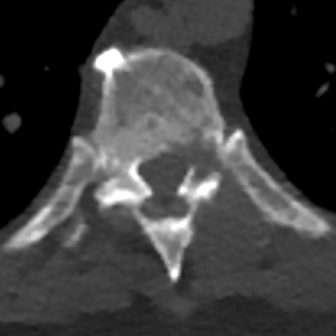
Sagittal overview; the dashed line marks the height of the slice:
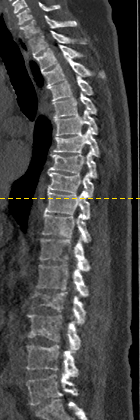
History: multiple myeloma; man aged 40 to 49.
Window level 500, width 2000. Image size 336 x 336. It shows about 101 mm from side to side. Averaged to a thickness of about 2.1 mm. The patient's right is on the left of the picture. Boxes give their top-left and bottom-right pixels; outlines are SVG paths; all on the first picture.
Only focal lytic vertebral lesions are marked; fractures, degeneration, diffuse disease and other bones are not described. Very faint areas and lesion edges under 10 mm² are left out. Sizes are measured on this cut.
First image: transverse CT image centered on the spine, 40 keV virtual monoenergetic image; non-contrast, dual-layer spectral CT.
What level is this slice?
Levels in the slice: T9 and T10.
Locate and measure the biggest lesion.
Focal lytic lesion, 1.5 x 1.0 cm, outline M197 128L200 145L212 151V167L203 178L194 177L196 167L188 155H179L174 150L176 143L188 146L197 137L192 131Z.
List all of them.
Focal lytic lesion, 1.5 x 1.0 cm, outline M197 128L200 145L212 151V167L203 178L194 177L196 167L188 155H179L174 150L176 143L188 146L197 137L192 131Z.
Focal lytic lesion, 0.7 x 0.4 cm, at x1=184 y1=81 x2=202 y2=96.